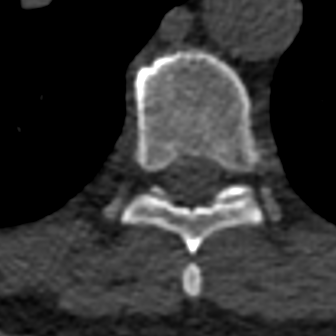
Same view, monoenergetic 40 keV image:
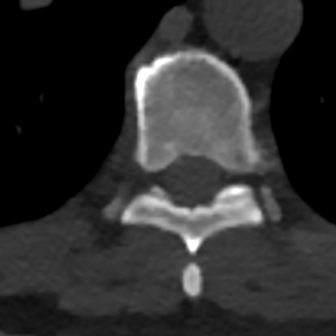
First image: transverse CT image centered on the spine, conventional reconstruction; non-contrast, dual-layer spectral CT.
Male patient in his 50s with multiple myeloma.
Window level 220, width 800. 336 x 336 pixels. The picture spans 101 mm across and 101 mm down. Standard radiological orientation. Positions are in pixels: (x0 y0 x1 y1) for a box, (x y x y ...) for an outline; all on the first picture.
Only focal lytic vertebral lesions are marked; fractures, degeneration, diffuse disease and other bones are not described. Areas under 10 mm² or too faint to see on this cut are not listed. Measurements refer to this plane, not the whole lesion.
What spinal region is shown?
Region: thoracic spine.
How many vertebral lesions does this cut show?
No lytic lesion is recorded on this cut.